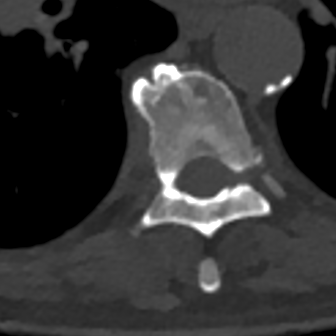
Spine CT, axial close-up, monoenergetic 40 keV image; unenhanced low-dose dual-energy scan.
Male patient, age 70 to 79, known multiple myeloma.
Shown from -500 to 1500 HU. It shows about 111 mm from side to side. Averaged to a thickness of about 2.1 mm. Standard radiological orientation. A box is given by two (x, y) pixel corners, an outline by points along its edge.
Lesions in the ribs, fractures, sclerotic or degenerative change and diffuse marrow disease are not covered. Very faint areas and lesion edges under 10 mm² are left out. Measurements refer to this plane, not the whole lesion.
The slice lies in the thoracic spine.
The vertebra's cross-section is at (133, 63)-(269, 235).
Recorded lesions:
6 by 5 mm osteolytic lesion, at (193, 80)-(208, 97).